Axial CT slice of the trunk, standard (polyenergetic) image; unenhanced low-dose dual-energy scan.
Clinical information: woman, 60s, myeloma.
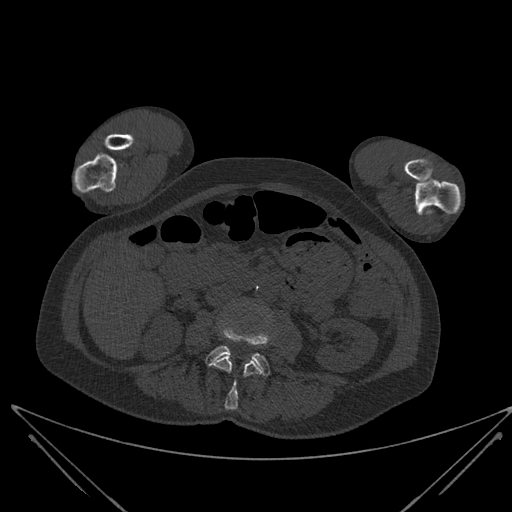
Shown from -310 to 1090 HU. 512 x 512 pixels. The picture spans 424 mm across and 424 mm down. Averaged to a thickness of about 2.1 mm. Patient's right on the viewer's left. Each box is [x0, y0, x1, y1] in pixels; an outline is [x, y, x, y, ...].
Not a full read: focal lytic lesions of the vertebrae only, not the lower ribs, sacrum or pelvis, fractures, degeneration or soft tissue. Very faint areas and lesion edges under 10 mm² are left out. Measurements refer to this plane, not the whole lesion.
Lumbar spine.
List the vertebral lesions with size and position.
No lytic lesion is recorded on this cut.